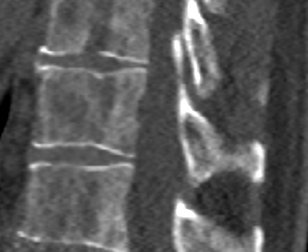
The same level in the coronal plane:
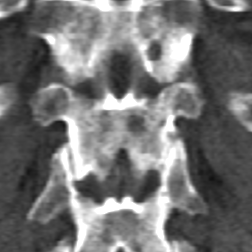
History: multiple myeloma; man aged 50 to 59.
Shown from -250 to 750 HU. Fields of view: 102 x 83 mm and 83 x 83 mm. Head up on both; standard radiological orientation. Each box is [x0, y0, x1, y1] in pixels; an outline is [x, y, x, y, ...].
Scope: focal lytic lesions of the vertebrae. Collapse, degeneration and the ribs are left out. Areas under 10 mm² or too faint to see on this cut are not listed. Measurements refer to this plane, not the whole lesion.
Spine CT, one level in sagittal and coronal reformats, conventional image; non-contrast, dual-layer spectral CT.
Region: thoracic and lumbar spine.
The pictures are centered on T11. Neighbors in view: T10, T12 and L1.
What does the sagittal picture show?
- 1.2 x 0.8 cm focal lytic lesion, in 2 parts (size of the first), [83, 23, 112, 54] and [118, 37, 134, 56]; about 40 HU inside.
- 1.4 x 0.8 cm focal lytic lesion, in 2 parts (size of the first), outline [105, 77, 114, 79, 112, 107, 105, 117, 102, 115, 102, 97, 99, 93, 101, 86, 91, 84, 92, 80, 101, 80] and [71, 99, 84, 122]; about 60 HU inside.
- 0.6 x 0.4 cm focal lytic lesion, at [186, 122, 199, 138].
- 1.8 x 0.6 cm focal lytic lesion, at [77, 181, 97, 236]; about 60 HU inside.
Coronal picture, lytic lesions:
0.5 x 0.3 cm focal lytic lesion, at [150, 44, 160, 58].
0.6 x 0.5 cm focal lytic lesion, at [128, 115, 143, 131].
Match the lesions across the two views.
Sagittal [186, 122, 199, 138] matches coronal [128, 115, 143, 131]; AP 4 mm, transverse 5 mm, craniocaudal 5 mm.